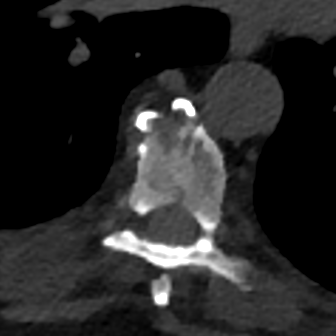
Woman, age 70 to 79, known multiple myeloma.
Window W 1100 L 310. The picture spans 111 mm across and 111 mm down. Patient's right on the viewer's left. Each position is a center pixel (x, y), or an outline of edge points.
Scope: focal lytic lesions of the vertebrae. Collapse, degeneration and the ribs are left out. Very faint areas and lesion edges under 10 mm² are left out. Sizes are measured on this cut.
Axial CT of the spine, zoomed in, monoenergetic 40 keV image; unenhanced low-dose dual-energy scan.
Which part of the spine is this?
The slice lies in the thoracic spine.
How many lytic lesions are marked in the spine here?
One osteolytic lesion.
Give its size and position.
Osteolytic lesion, 14 x 10 mm, seen as 3 separate areas, of which the first was measured, center (168, 130), center (197, 152) and center (187, 144).